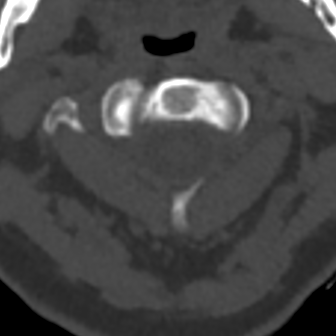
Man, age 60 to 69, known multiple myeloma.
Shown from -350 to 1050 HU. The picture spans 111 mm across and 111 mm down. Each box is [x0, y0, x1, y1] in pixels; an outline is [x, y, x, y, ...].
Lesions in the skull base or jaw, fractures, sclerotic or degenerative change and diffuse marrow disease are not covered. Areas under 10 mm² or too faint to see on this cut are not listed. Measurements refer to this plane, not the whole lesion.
Spine CT, axial close-up, conventional reconstruction; low-dose, no contrast.
Levels in the slice: C1 and C2.
Recorded lesions:
No lytic lesion was outlined on this cut.